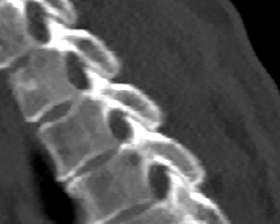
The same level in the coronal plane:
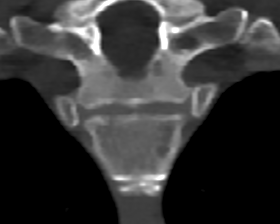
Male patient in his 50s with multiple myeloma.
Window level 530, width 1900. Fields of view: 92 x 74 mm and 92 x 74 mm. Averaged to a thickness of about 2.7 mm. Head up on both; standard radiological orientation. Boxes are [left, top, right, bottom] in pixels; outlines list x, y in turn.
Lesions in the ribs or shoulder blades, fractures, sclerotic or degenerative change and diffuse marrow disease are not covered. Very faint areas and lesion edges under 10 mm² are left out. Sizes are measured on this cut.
Two enlarged CT reformats of a vertebra, sagittal then coronal, 40 keV virtual monoenergetic image; low-dose, no contrast.
Cervical and thoracic spine.
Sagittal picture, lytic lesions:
10 x 5 mm lytic lesion, at [54, 129, 71, 159].
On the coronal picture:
10 x 5 mm lytic lesion, at [156, 127, 172, 155].
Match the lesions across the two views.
Sagittal [54, 129, 71, 159] matches coronal [156, 127, 172, 155]; AP 6 mm, transverse 5 mm, craniocaudal 10 mm.